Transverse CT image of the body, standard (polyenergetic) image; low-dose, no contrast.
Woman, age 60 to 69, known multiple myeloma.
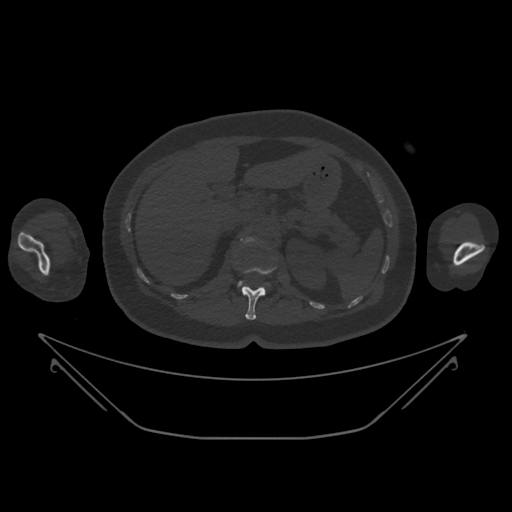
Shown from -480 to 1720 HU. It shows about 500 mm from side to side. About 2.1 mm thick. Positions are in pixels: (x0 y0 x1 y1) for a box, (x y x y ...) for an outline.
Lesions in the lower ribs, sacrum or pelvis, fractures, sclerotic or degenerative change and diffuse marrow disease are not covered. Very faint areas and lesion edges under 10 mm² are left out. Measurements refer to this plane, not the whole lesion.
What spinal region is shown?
Region: lumbar spine.
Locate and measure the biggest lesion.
No lytic lesion is recorded on this cut.